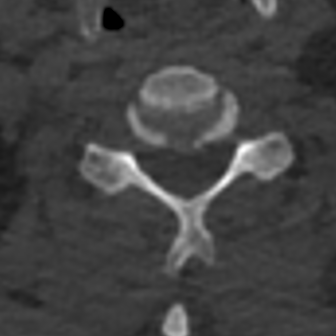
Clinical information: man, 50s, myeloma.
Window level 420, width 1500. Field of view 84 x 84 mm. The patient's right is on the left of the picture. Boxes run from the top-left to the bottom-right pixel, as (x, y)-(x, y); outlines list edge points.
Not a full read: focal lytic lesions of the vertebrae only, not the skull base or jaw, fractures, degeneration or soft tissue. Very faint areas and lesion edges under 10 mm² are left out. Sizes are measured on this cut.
Spine CT, axial close-up, conventional reconstruction; low-dose, no contrast.
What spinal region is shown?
Region: cervical spine.
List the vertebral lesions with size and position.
No lytic lesion is recorded on this cut.